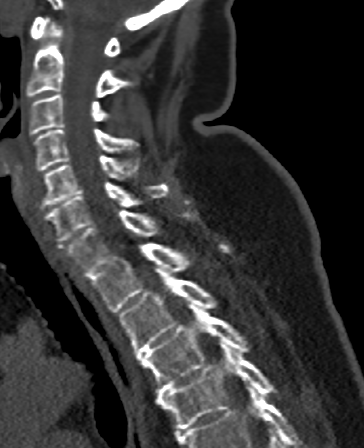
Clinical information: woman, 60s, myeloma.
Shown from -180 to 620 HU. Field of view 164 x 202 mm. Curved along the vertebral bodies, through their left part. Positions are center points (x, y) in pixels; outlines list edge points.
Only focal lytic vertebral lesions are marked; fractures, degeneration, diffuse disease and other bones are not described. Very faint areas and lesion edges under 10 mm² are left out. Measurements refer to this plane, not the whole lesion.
Sagittal reconstruction of a spine CT, conventional reconstruction; non-contrast, dual-layer spectral CT.
Vertebrae in view: C1 to T5.
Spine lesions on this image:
Focal osteolytic lesion, 8 mm, at center (65, 220).
Focal osteolytic lesion, 7 mm, at center (93, 241).
Focal osteolytic lesion, 5 mm, at center (111, 284).
Focal osteolytic lesion, 13 mm, outline (181, 393) (196, 396) (201, 408) (190, 416) (186, 416) (181, 412) (176, 402) (177, 394).